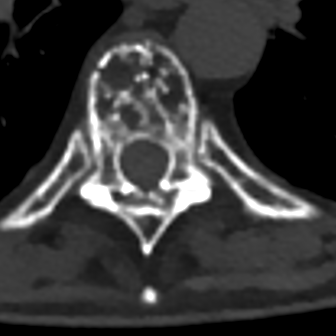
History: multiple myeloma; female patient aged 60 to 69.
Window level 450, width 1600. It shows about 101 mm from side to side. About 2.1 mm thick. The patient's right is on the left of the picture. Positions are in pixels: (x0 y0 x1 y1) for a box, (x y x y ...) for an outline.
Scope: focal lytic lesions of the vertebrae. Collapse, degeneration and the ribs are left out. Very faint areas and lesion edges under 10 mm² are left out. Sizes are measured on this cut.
Spine CT, axial close-up, virtual monoenergetic reconstruction at 40 keV; unenhanced low-dose dual-energy scan.
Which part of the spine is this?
Region: thoracic spine.
The slice cuts parts of T8 and T9.
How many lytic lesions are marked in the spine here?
One focal osteolytic lesion.
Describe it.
21 x 13 mm focal osteolytic lesion, in 4 parts (size of the first), (101 52 168 95), (159 72 184 113), (97 86 113 119) and (120 104 139 129).